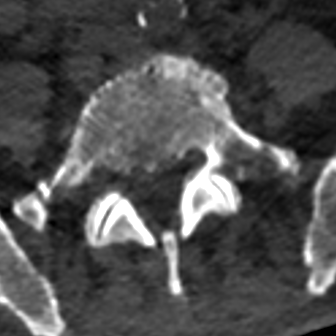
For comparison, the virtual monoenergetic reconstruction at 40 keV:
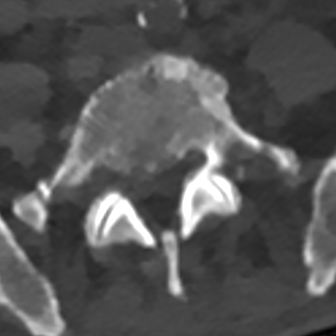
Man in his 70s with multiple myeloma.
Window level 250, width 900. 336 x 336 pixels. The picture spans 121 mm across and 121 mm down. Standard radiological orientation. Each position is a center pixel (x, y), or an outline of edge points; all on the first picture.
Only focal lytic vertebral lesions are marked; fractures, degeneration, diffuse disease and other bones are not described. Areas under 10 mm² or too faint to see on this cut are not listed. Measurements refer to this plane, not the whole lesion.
First image: spine CT, axial close-up, conventional reconstruction; low-dose technique without contrast.
The slice lies in the lumbar spine.
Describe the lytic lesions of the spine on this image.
No focal lytic lesion is marked on this image.